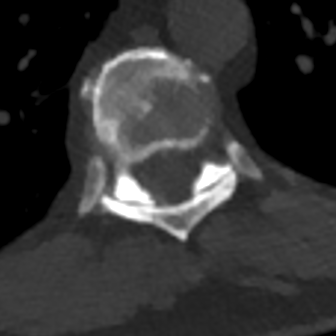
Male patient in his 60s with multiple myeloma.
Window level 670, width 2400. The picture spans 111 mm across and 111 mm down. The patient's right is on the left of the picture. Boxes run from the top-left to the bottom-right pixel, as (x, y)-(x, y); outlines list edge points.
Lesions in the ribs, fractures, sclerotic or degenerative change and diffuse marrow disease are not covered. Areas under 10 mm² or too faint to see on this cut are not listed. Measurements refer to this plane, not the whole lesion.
Axial CT slice, enlarged on the vertebra, 40 keV virtual monoenergetic image; unenhanced low-dose dual-energy scan.
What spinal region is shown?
Thoracic spine.
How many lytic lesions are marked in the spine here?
No focal lytic lesion is marked on this image.